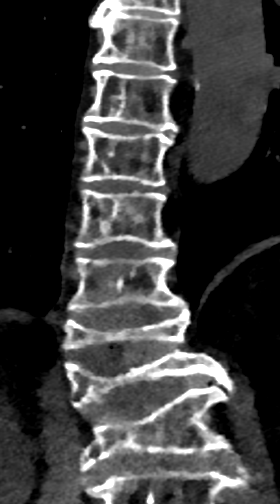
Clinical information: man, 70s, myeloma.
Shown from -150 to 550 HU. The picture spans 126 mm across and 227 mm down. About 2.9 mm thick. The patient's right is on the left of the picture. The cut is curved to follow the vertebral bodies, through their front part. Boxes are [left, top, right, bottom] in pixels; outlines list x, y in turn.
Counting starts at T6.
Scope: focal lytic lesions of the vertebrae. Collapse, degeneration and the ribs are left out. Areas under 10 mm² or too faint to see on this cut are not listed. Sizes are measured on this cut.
Spine CT, coronal reformat, 40 keV virtual monoenergetic image; non-contrast, dual-layer spectral CT.
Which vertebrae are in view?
Levels shown: T6 to L3.
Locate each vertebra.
T6: [97, 0, 179, 17]
T7: [93, 12, 177, 69]
T8: [85, 71, 175, 129]
T9: [82, 128, 171, 185]
T10: [76, 191, 172, 246]
T11: [69, 258, 182, 308]
T12: [63, 311, 189, 347]
L1: [65, 351, 231, 406]
L2: [82, 387, 226, 467]
L3: [90, 473, 239, 503]
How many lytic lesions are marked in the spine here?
Twelve focal lytic lesions.
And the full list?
- Focal lytic lesion, partly visible, at [154, 0, 162, 6].
- Focal lytic lesion, 17 x 8 mm, seen as 2 separate areas, of which the first was measured, [148, 28, 166, 64] and [113, 31, 126, 49].
- Focal lytic lesion, 19 x 7 mm, seen as 2 separate areas, of which the first was measured, [100, 76, 118, 116] and [138, 88, 161, 113].
- Focal lytic lesion, 16 x 14 mm, seen as 3 separate areas, of which the first was measured, [108, 142, 142, 173], [91, 138, 107, 174] and [147, 139, 157, 172].
- Focal lytic lesion, 18 x 7 mm, outline [89, 197, 92, 197, 94, 201, 93, 204, 103, 214, 96, 219, 99, 223, 99, 234, 96, 237, 89, 231, 89, 226, 92, 221, 89, 213, 89, 203, 87, 201, 87, 198].
- Focal lytic lesion, 20 x 10 mm, outline [150, 217, 153, 218, 155, 223, 152, 238, 147, 238, 144, 232, 111, 233, 113, 222, 120, 223, 122, 228, 130, 227, 135, 229, 137, 225, 143, 227, 149, 221].
- Focal lytic lesion, 7 x 5 mm, at [85, 274, 96, 288].
- Focal lytic lesion, 14 x 11 mm, at [124, 268, 154, 294].
- Focal lytic lesion, 12 x 4 mm, at [74, 377, 87, 401].
- Focal lytic lesion, 6 x 4 mm, at [89, 446, 100, 457].
- Focal lytic lesion, 10 x 9 mm, seen as 2 separate areas, of which the first was measured, [182, 427, 201, 446] and [141, 425, 155, 431].
- Focal lytic lesion, partly visible, seen as 3 separate areas, [182, 480, 209, 503], [115, 485, 146, 503] and [160, 490, 174, 503].